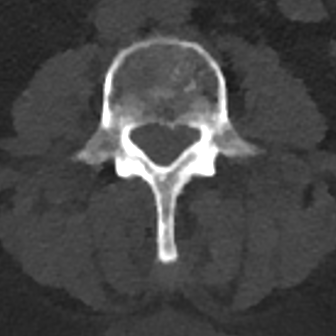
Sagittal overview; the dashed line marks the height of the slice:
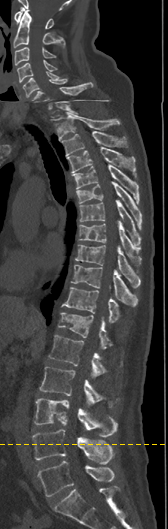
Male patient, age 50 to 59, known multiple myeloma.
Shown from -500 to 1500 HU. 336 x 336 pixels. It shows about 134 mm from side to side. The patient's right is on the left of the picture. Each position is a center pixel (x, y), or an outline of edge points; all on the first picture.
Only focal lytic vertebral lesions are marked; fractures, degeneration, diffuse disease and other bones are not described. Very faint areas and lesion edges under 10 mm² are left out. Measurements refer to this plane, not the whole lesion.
First image: axial CT slice, enlarged on the vertebra, 40 keV virtual monoenergetic image; unenhanced low-dose dual-energy scan.
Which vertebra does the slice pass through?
This is L4.
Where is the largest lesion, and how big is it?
13 x 7 mm focal lytic lesion, in 2 parts (size of the first), outline (208, 71) (212, 72) (217, 80) (217, 87) (215, 89) (216, 102) (211, 102) (201, 94) (203, 89) (201, 80) and center (196, 61).
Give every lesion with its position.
9 x 6 mm focal lytic lesion, at center (166, 112).
13 x 7 mm focal lytic lesion, in 2 parts (size of the first), outline (208, 71) (212, 72) (217, 80) (217, 87) (215, 89) (216, 102) (211, 102) (201, 94) (203, 89) (201, 80) and center (196, 61).